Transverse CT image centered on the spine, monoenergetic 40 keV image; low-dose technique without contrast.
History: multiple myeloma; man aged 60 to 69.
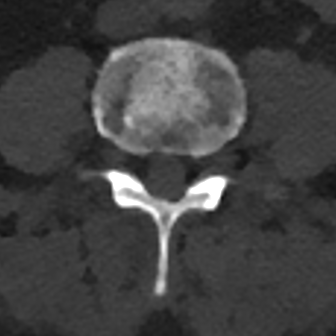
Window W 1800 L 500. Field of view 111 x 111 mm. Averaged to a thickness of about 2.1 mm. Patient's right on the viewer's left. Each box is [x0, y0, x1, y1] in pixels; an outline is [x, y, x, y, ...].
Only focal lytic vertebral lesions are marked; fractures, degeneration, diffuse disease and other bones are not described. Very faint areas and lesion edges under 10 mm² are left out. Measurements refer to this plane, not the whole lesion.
Region: lumbar spine.
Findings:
| Label | Size on this cut | Position |
|---|---|---|
| lytic lesion | 8 x 3 mm | [162, 135, 185, 145] |